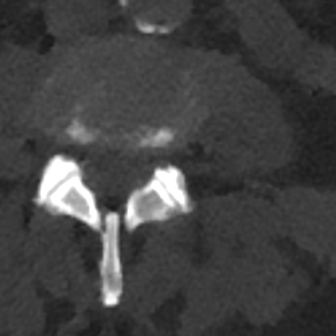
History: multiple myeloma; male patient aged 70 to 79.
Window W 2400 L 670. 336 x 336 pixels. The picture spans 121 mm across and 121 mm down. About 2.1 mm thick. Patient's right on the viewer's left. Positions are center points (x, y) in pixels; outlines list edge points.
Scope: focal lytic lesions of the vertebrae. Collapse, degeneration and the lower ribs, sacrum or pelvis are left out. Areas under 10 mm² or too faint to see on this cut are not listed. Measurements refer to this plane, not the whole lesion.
Axial CT of the spine, zoomed in, virtual monoenergetic reconstruction at 40 keV; low-dose, no contrast.
The slice lies in the lumbar spine.
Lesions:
No lytic lesion is recorded on this cut.